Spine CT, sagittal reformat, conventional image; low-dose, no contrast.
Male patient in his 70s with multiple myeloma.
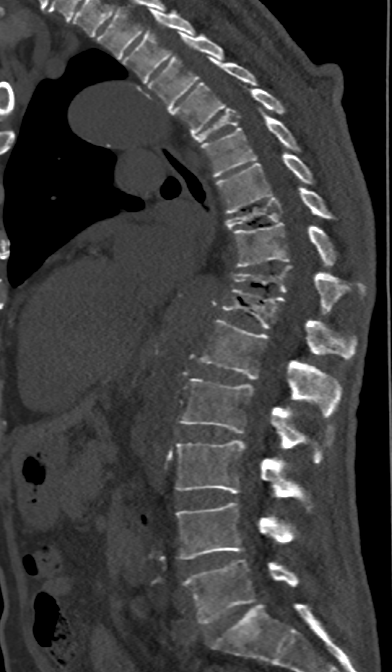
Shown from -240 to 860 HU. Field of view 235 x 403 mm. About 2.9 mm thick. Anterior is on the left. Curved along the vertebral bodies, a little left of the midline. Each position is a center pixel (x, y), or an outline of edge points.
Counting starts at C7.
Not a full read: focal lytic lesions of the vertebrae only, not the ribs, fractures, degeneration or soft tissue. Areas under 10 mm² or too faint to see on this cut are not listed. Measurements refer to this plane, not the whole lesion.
Levels shown: C7 to L5.
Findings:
Lytic lesion, 0.6 x 0.3 cm, at center (131, 64). Lytic lesion, 1.0 x 0.7 cm, at center (193, 118). 0.7 x 0.4 cm lytic lesion, at center (249, 239).
In all, three lytic lesions on this image. The largest measures 1.0 x 0.7 cm.